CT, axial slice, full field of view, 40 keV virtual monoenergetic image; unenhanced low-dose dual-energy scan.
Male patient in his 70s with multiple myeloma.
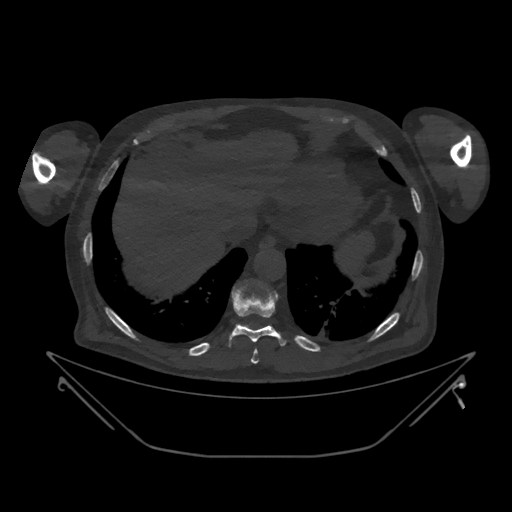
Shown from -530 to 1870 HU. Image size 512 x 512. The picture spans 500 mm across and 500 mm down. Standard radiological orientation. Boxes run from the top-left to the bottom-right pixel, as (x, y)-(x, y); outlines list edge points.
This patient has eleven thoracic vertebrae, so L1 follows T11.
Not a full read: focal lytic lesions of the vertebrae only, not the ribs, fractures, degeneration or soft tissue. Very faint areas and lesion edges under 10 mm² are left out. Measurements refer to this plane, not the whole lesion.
The slice lies in the thoracic spine.
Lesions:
No lytic lesion is recorded on this cut.